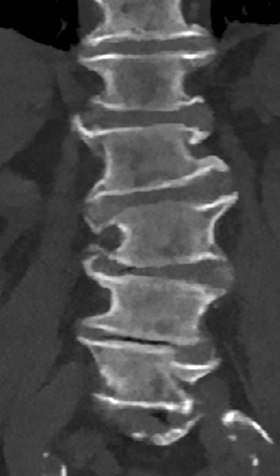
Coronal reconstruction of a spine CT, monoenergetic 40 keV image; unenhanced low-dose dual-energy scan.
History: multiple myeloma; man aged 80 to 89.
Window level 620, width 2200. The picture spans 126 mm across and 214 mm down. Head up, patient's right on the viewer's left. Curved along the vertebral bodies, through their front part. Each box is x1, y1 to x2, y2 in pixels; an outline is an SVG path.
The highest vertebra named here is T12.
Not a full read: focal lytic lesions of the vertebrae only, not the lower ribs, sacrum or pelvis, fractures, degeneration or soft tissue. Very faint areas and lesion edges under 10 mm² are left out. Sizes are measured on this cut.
Vertebrae in view: T12 to L5.
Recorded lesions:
No lytic lesion was outlined on this cut.